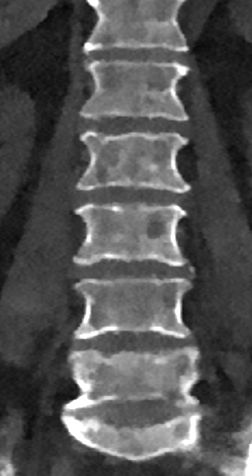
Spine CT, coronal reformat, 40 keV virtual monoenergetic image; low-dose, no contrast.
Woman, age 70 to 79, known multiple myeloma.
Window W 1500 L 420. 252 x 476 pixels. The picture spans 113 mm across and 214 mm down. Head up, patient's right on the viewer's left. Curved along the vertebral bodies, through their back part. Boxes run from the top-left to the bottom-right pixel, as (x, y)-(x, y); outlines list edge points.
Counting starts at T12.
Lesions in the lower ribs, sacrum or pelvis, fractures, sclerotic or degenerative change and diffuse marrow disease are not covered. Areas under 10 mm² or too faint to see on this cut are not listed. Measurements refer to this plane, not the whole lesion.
The image shows T12 to L5.
Levels:
T12: (84, 0)-(187, 50)
L1: (80, 62)-(187, 120)
L2: (78, 132)-(188, 191)
L3: (73, 204)-(185, 264)
L4: (75, 279)-(190, 338)
L5: (65, 347)-(198, 409)
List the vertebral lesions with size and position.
11 x 5 mm osteolytic lesion, at (95, 161)-(107, 184).
9 x 7 mm osteolytic lesion, at (147, 221)-(164, 237).
7 x 6 mm osteolytic lesion, at (167, 390)-(179, 403).
5 x 3 mm osteolytic lesion, at (178, 364)-(186, 371).